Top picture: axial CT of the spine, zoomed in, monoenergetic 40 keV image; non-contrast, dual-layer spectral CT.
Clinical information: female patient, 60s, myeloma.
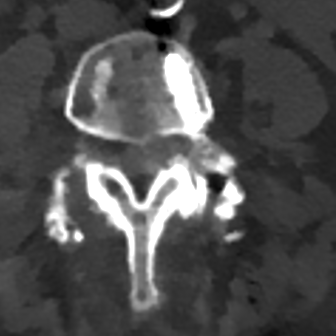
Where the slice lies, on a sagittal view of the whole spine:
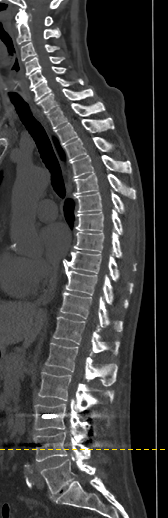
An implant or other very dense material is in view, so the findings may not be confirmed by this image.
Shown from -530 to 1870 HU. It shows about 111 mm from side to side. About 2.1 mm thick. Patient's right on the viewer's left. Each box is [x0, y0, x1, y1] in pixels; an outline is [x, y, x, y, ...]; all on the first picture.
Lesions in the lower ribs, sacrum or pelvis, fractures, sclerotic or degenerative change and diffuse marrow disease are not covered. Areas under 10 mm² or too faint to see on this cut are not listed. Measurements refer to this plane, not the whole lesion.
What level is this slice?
Level: L4.
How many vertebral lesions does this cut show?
Two osteolytic lesions.
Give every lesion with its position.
7 x 6 mm osteolytic lesion, at [73, 95, 93, 113].
5 x 3 mm osteolytic lesion, at [132, 46, 142, 59].